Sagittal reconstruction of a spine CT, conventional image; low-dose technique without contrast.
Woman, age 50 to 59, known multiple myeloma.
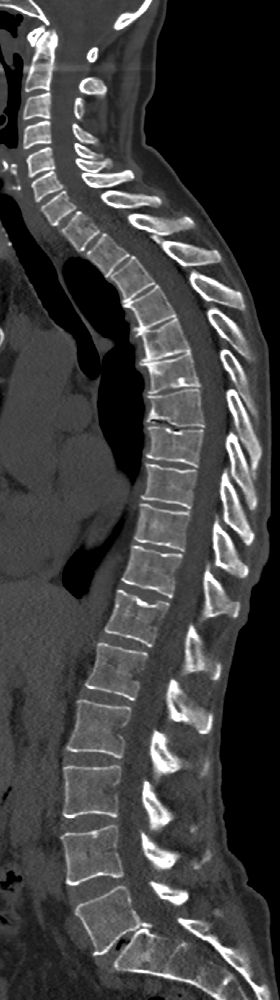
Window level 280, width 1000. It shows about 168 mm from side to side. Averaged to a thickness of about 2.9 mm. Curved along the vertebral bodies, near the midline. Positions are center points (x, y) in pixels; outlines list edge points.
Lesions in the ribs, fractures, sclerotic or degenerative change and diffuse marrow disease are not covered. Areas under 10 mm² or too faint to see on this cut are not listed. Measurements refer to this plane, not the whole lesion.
The image shows C1 to L5.
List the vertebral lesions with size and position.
Lytic lesion, 6 x 4 mm, seen as 2 separate areas, of which the first was measured, center (152, 336) and center (156, 346).
Lytic lesion, 8 x 5 mm, at center (163, 483).
Lytic lesion, 6 x 4 mm, at center (149, 575).
Lytic lesion, 16 x 8 mm, at center (109, 669).